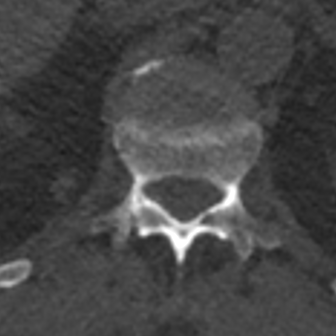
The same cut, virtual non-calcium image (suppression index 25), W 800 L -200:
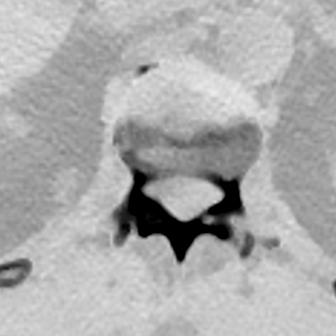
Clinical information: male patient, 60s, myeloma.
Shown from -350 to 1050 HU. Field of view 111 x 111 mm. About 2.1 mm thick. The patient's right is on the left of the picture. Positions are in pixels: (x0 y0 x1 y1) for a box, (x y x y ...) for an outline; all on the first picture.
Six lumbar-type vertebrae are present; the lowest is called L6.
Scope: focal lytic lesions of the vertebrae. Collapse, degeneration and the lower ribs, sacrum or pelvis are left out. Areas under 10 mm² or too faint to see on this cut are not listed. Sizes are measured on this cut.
First image: axial CT slice, enlarged on the vertebra, conventional reconstruction; low-dose technique without contrast.
The slice lies in the lumbar spine.
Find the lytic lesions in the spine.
No lytic lesion is recorded on this cut.